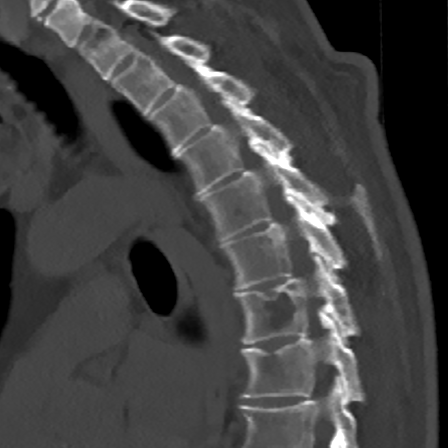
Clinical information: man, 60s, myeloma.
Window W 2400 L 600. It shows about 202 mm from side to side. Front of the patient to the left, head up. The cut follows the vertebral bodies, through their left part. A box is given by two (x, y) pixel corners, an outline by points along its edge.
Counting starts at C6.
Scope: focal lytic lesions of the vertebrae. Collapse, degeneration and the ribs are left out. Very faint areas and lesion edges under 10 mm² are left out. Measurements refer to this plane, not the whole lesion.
Sagittal CT reformat of the spine, virtual monoenergetic reconstruction at 40 keV; low-dose technique without contrast.
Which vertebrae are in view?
The image shows C6 to T9.
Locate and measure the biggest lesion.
1.8 x 1.4 cm focal lytic lesion, outline (280, 293) (286, 293) (291, 303) (294, 305) (295, 310) (292, 318) (286, 325) (283, 325) (279, 329) (270, 329) (264, 322) (270, 316) (264, 308) (265, 302) (275, 300).
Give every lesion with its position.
- 0.7 x 0.5 cm focal lytic lesion, at (96, 29)-(106, 40).
- 1.6 x 0.8 cm focal lytic lesion, outline (139, 56) (146, 59) (149, 63) (149, 66) (146, 67) (144, 71) (137, 73) (136, 79) (140, 81) (138, 83) (121, 83) (121, 78) (129, 74) (136, 74) (137, 70) (142, 69) (138, 66) (139, 61) (137, 58).
- 1.8 x 1.4 cm focal lytic lesion, outline (280, 293) (286, 293) (291, 303) (294, 305) (295, 310) (292, 318) (286, 325) (283, 325) (279, 329) (270, 329) (264, 322) (270, 316) (264, 308) (265, 302) (275, 300).
- 1.1 x 0.7 cm focal lytic lesion, outline (270, 353) (277, 356) (277, 362) (274, 367) (276, 373) (274, 376) (264, 376) (264, 369) (261, 362) (263, 358).